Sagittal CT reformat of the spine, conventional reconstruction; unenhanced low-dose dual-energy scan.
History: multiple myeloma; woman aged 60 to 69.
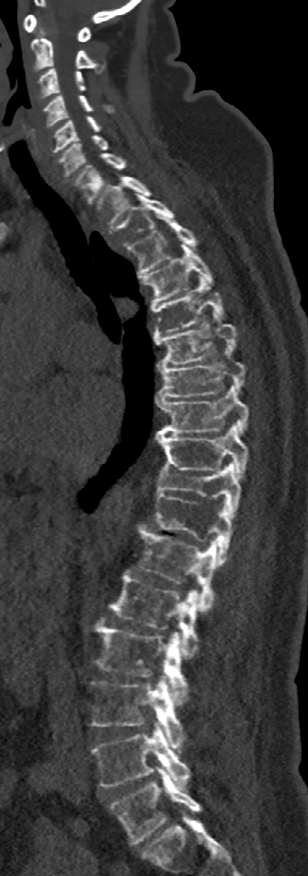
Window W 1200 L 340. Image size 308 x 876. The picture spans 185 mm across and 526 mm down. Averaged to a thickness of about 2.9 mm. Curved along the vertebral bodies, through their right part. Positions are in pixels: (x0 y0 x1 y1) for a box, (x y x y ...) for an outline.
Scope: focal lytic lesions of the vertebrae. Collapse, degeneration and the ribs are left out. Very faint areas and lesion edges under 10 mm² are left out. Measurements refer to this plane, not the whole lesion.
The image shows C1 to L5.
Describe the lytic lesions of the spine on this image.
[{"label": "focal lytic lesion", "size": "5 x 3 mm", "location": "(83 175 88 182)"},
{"label": "focal lytic lesion", "size": "15 x 9 mm", "location": "(98 196 114 220)"},
{"label": "focal lytic lesion", "size": "18 x 14 mm", "location": "outline (134 210 138 210 141 212 141 214 148 224 148 229 137 228 132 233 121 232 121 229 126 228 129 225)"},
{"label": "focal lytic lesion", "size": "15 x 11 mm", "location": "(136 243 154 265)"},
{"label": "focal lytic lesion", "size": "4 x 3 mm", "location": "(163 248 169 253)"},
{"label": "focal lytic lesion", "size": "7 x 6 mm", "location": "(173 265 184 274)"},
{"label": "focal lytic lesion", "size": "26 x 13 mm", "location": "(159 302 196 330)"},
{"label": "focal lytic lesion", "size": "6 x 4 mm", "location": "(181 345 189 351)"},
{"label": "focal lytic lesion", "size": "10 x 3 mm", "location": "(193 370 208 375)"},
{"label": "focal lytic lesion", "size": "27 x 15 mm", "location": "outline (187 442 203 443 206 446 211 445 213 454 216 455 216 459 209 465 203 460 196 460 191 466 188 466 185 461 172 452 173 449 184 446)"},
{"label": "focal lytic lesion", "size": "12 x 8 mm", "location": "(203 479 221 494)"},
{"label": "focal lytic lesion", "size": "34 x 16 mm", "location": "outline (162 499 177 500 181 503 197 506 200 518 203 521 212 518 215 519 208 524 210 527 201 537 195 530 186 526 183 522 175 519 171 521 164 520 160 510)"},
{"label": "focal lytic lesion", "size": "9 x 6 mm", "location": "(149 544 163 553)"},
{"label": "focal lytic lesion", "size": "15 x 8 mm", "location": "(164 546 184 568)"},
{"label": "focal lytic lesion", "size": "23 x 15 mm", "location": "in 3 parts (size of the first), outline (147 592 162 593 164 596 159 597 157 602 150 608 150 610 154 614 153 616 151 616 147 611 143 611 136 618 133 617 131 615 134 612 128 609 129 604 134 603 137 600 144 602 144 597), (157 602 172 625) and (128 583 139 595)"},
{"label": "focal lytic lesion", "size": "20 x 16 mm", "location": "(128 640 154 666)"},
{"label": "focal lytic lesion", "size": "15 x 8 mm", "location": "(93 687 107 710)"},
{"label": "focal lytic lesion", "size": "15 x 12 mm", "location": "(131 805 153 824)"}]